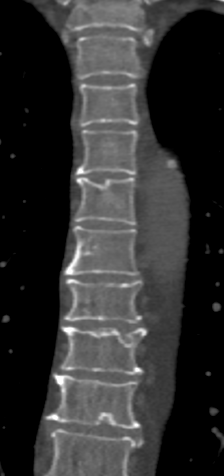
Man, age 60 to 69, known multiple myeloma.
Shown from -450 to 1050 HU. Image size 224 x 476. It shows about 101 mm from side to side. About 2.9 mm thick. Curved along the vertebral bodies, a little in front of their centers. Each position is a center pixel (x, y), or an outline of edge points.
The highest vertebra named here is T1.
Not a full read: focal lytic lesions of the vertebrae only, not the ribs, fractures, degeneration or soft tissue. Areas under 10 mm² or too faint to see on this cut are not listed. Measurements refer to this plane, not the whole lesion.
Coronal reconstruction of a spine CT, standard (polyenergetic) image; non-contrast, dual-layer spectral CT.
Vertebrae in view: T1 to T10.
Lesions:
- 11 by 6 mm osteolytic lesion, at center (72, 398); mean about 70 HU.
- 11 by 5 mm osteolytic lesion, at center (76, 456).